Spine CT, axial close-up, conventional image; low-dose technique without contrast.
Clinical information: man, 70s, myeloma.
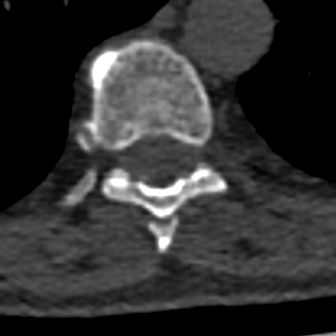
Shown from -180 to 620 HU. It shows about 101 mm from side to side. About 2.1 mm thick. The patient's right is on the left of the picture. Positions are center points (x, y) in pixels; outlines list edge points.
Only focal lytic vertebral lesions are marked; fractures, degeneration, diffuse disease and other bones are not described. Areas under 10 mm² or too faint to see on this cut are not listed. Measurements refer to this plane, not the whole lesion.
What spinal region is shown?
Thoracic spine.
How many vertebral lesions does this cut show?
No lytic lesion is recorded on this cut.